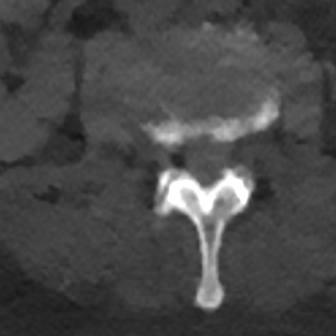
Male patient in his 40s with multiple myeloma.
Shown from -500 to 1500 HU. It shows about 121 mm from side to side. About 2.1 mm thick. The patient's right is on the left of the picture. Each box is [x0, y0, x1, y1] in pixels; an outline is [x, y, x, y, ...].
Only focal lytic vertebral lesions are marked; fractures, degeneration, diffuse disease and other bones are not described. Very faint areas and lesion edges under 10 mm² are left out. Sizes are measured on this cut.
Spine CT, axial close-up, 40 keV virtual monoenergetic image; unenhanced low-dose dual-energy scan.
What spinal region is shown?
Lumbar spine.
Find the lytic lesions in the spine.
No focal lytic lesion is marked on this image.